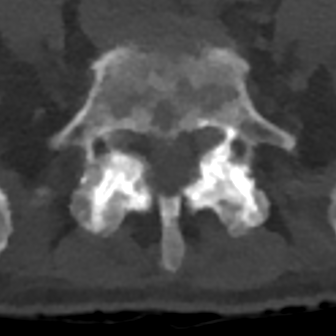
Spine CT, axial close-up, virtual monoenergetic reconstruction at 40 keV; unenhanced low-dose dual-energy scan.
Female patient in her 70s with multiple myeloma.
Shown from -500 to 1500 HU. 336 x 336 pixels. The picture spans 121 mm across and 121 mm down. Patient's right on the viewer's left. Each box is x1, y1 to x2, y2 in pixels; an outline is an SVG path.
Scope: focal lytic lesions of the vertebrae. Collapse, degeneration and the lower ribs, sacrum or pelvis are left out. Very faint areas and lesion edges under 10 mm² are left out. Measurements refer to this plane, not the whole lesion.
Region: lumbar spine.
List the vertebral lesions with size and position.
Focal osteolytic lesion, 14 x 6 mm, outline M133 94H147L148 96L142 98L139 103L130 104L128 114L115 117L111 106L123 104L125 99Z. 11 x 9 mm focal osteolytic lesion, outline M165 100L171 104L172 110L177 116L166 130L158 124L152 125L151 123L157 103Z.
In all, two focal osteolytic lesions on this image. The largest measures 14 x 6 mm.